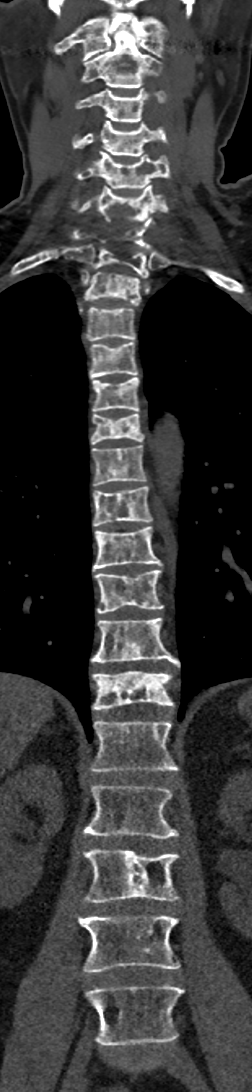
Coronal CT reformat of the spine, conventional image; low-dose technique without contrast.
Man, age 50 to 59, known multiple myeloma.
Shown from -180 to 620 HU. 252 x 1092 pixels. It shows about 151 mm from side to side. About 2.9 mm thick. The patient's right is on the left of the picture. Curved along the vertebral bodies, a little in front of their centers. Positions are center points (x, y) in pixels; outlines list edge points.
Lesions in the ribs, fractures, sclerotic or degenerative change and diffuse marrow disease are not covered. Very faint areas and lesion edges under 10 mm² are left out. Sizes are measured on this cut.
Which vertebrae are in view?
Vertebrae in view: C1 to L5.
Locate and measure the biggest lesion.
Focal osteolytic lesion, 2.8 x 2.2 cm, seen as 3 separate areas, of which the first was measured, outline (115, 204) (125, 204) (139, 211) (134, 215) (129, 215) (127, 219) (130, 222) (142, 223) (141, 227) (134, 227) (133, 235) (127, 230) (120, 238) (133, 243) (127, 248) (120, 243) (107, 243) (107, 241) (111, 239) (114, 229) (109, 226) (111, 219) (106, 214) (106, 210) (111, 205), center (126, 257) and center (123, 268); about 50 HU inside.
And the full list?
- Focal osteolytic lesion, 0.6 x 0.4 cm, at center (94, 73).
- Focal osteolytic lesion, 1.6 x 1.1 cm, at center (124, 63); about 70 HU inside.
- Focal osteolytic lesion, 0.5 x 0.3 cm, at center (134, 108).
- Focal osteolytic lesion, 0.7 x 0.4 cm, at center (109, 133).
- Focal osteolytic lesion, 0.6 x 0.4 cm, at center (124, 171).
- Focal osteolytic lesion, 1.0 x 0.8 cm, at center (142, 167); about 70 HU inside.
- Focal osteolytic lesion, 0.6 x 0.3 cm, at center (106, 198).
- Focal osteolytic lesion, 2.8 x 2.2 cm, seen as 3 separate areas, of which the first was measured, outline (115, 204) (125, 204) (139, 211) (134, 215) (129, 215) (127, 219) (130, 222) (142, 223) (141, 227) (134, 227) (133, 235) (127, 230) (120, 238) (133, 243) (127, 248) (120, 243) (107, 243) (107, 241) (111, 239) (114, 229) (109, 226) (111, 219) (106, 214) (106, 210) (111, 205), center (126, 257) and center (123, 268); about 50 HU inside.
- Focal osteolytic lesion, 1.1 x 0.6 cm, at center (100, 283).
- Focal osteolytic lesion, 0.6 x 0.4 cm, at center (131, 295).
- Focal osteolytic lesion, 0.6 x 0.3 cm, at center (126, 324).
- Focal osteolytic lesion, 1.2 x 0.8 cm, at center (123, 360); about 100 HU inside.
- Focal osteolytic lesion, 1.6 x 1.2 cm, at center (111, 395); about 150 HU inside.
- Focal osteolytic lesion, 0.5 x 0.3 cm, at center (131, 472).
- Focal osteolytic lesion, 1.2 x 0.9 cm, seen as 2 separate areas, of which the first was measured, center (107, 504) and center (122, 508); about 110 HU inside.
- Focal osteolytic lesion, 0.5 x 0.3 cm, at center (102, 516).
- Focal osteolytic lesion, 0.7 x 0.3 cm, at center (130, 496).
- Focal osteolytic lesion, 1.7 x 0.8 cm, seen as 3 separate areas, of which the first was measured, center (139, 547), center (123, 554) and center (107, 547); about 100 HU inside.
- Focal osteolytic lesion, 0.5 x 0.3 cm, at center (101, 606).
- Focal osteolytic lesion, 1.6 x 1.0 cm, at center (115, 587); about 70 HU inside.
- Focal osteolytic lesion, 1.9 x 0.9 cm, at center (142, 589); about 80 HU inside.
- Focal osteolytic lesion, 2.0 x 0.6 cm, at center (110, 640); about 50 HU inside.
- Focal osteolytic lesion, 0.4 x 0.3 cm, seen as 2 separate areas, of which the first was measured, center (119, 646) and center (121, 631).
- Focal osteolytic lesion, 0.8 x 0.5 cm, at center (148, 650).
- Focal osteolytic lesion, 1.0 x 0.7 cm, at center (108, 698); about 60 HU inside.
- Focal osteolytic lesion, 1.0 x 0.5 cm, at center (137, 694).
- Focal osteolytic lesion, 0.8 x 0.6 cm, at center (119, 817).
- Focal osteolytic lesion, 1.3 x 0.6 cm, at center (103, 877).
- Focal osteolytic lesion, 1.6 x 1.0 cm, at center (155, 874); about -30 HU inside.
- Focal osteolytic lesion, 1.1 x 0.8 cm, at center (156, 931); about -30 HU inside.
- Focal osteolytic lesion, 2.0 x 0.9 cm, at center (111, 1012); about -50 HU inside.